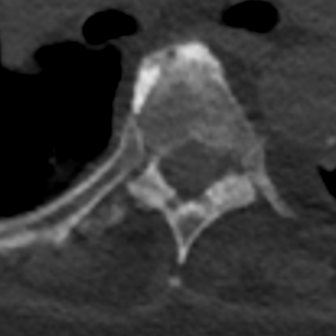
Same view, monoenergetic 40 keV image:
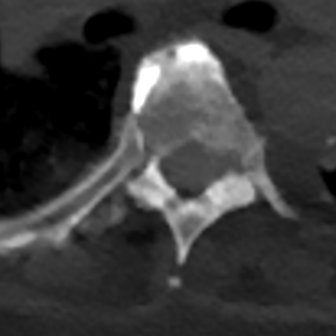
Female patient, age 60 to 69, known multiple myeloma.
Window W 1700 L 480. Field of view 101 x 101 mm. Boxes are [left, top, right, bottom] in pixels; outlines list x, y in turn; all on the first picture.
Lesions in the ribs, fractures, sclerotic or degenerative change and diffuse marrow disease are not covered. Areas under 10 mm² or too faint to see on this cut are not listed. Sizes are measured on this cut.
Top picture: transverse CT image centered on the spine, standard (polyenergetic) image; unenhanced low-dose dual-energy scan.
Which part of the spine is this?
Thoracic spine.
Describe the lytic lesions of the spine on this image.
No lytic lesion was outlined on this cut.